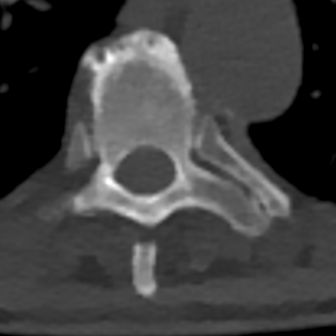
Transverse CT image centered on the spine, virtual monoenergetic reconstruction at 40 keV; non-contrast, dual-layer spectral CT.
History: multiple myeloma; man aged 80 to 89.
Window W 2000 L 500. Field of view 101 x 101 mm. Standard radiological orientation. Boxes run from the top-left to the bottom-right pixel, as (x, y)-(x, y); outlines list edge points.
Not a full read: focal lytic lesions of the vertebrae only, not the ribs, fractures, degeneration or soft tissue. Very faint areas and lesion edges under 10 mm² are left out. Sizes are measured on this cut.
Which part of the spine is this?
The slice lies in the thoracic spine.
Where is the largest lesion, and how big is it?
No focal lytic lesion is marked on this image.